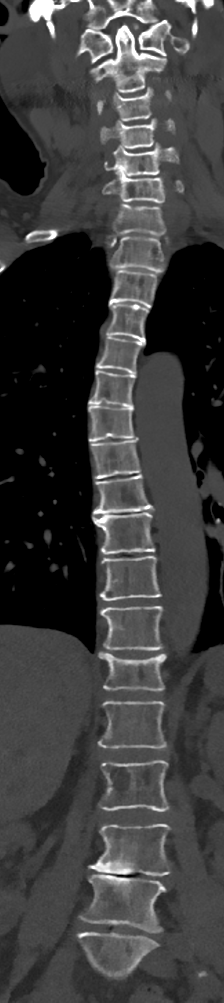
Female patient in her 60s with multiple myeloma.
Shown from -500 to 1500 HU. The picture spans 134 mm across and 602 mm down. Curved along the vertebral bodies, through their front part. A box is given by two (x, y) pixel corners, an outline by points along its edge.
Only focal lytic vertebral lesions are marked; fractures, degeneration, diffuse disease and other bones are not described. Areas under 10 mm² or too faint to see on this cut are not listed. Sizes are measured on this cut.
Spine CT, coronal reformat, virtual monoenergetic reconstruction at 40 keV; low-dose, no contrast.
Vertebrae in view: C1 to L5.
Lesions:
10 x 6 mm lytic lesion, at (119, 65)-(134, 75). Lytic lesion, 5 x 3 mm, at (139, 164)-(145, 170). 9 x 6 mm lytic lesion, at (126, 184)-(137, 197). Lytic lesion, 5 x 2 mm, at (120, 254)-(124, 261). 12 x 6 mm lytic lesion, at (151, 246)-(160, 264). Lytic lesion, 6 x 3 mm, in 2 parts (size of the first), (138, 276)-(144, 286) and (127, 276)-(135, 283). 6 x 5 mm lytic lesion, at (100, 389)-(109, 397). Lytic lesion, 6 x 3 mm, at (102, 413)-(107, 421). 11 x 5 mm lytic lesion, at (109, 449)-(117, 466). Lytic lesion, 14 x 8 mm, at (121, 486)-(138, 505). 5 x 2 mm lytic lesion, at (136, 536)-(139, 543). 10 x 3 mm lytic lesion, at (124, 570)-(128, 586). 10 x 5 mm lytic lesion, at (145, 613)-(153, 628). Lytic lesion, 9 x 4 mm, at (138, 666)-(144, 680). Lytic lesion, 20 x 12 mm, at (111, 768)-(130, 800). Lytic lesion, 9 x 5 mm, at (143, 770)-(150, 784).
Summary: 16 lytic lesions. Largest: 20 x 12 mm.